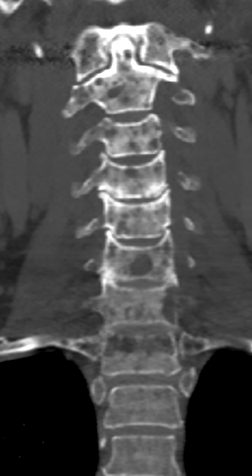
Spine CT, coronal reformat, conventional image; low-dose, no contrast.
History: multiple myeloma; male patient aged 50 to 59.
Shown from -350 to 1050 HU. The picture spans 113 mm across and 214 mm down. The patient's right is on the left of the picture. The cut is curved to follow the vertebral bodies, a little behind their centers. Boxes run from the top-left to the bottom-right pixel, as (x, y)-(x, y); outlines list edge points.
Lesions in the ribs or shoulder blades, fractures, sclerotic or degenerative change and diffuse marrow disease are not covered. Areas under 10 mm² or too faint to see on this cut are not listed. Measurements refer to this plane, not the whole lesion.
The image shows C1 to T3.
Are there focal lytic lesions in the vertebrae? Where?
- 10 mm osteolytic lesion, at (108, 87)-(128, 102).
- 5 mm osteolytic lesion, at (105, 129)-(115, 136).
- 6 mm osteolytic lesion, at (149, 138)-(156, 149).
- 6 mm osteolytic lesion, at (125, 169)-(137, 177).
- 11 mm osteolytic lesion, at (129, 254)-(152, 274).
- 4 mm osteolytic lesion, at (162, 243)-(169, 252).
- 16 mm osteolytic lesion, at (161, 286)-(178, 321).
- 15 mm osteolytic lesion, at (104, 336)-(134, 355).
- 8 mm osteolytic lesion, at (155, 338)-(170, 346).
- 6 mm osteolytic lesion, at (108, 463)-(120, 472).